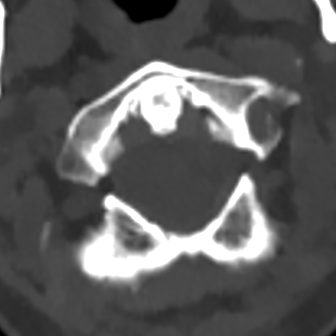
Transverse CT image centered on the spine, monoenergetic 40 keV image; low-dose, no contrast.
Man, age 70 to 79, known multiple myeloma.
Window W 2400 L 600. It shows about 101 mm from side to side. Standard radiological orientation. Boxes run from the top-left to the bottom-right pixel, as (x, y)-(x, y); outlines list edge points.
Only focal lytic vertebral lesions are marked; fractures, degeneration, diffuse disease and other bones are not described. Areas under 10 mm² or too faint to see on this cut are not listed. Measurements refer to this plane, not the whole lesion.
Levels in the slice: C1 and C2.
Vertebra: (63, 63)-(299, 185).
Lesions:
No lytic lesion was outlined on this cut.